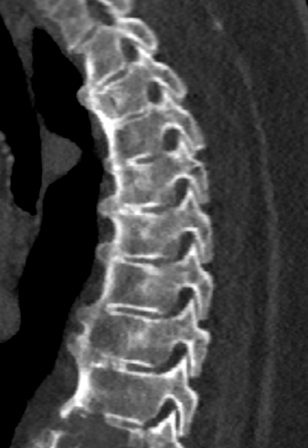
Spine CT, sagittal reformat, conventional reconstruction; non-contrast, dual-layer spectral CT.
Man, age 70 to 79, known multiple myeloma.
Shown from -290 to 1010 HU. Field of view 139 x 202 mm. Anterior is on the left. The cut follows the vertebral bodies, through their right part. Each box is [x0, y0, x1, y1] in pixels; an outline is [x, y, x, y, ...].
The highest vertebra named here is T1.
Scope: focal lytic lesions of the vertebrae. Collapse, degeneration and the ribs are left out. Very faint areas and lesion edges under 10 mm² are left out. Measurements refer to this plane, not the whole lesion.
The image shows T1 to T10.
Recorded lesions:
- 16 x 12 mm lytic lesion, outline [106, 317, 109, 317, 116, 326, 112, 328, 112, 338, 116, 340, 114, 349, 105, 346, 96, 346, 91, 340, 91, 335, 96, 322, 100, 318]; mean about 80 HU.
- 9 x 6 mm lytic lesion, at [100, 372, 116, 385].
- Partly shown lytic lesion, outline [88, 422, 105, 423, 125, 431, 131, 442, 139, 441, 142, 446, 146, 447, 59, 447, 59, 441, 69, 432, 70, 426, 83, 425]; mean about 40 HU.